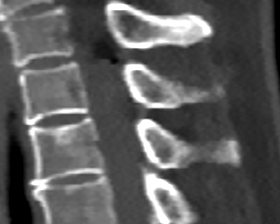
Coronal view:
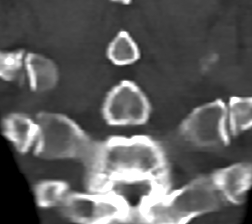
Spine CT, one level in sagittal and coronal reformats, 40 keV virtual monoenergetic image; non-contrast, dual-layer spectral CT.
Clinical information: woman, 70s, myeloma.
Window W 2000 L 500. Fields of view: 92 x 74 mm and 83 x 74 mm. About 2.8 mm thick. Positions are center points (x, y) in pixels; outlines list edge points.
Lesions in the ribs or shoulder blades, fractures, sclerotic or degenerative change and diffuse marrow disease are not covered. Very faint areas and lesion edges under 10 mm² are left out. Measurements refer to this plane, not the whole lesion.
The pictures show the cervical and thoracic spine.
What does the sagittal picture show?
- 5 x 4 mm focal osteolytic lesion, at center (164, 154).
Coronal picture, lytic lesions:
- 5 x 3 mm focal osteolytic lesion, at center (117, 111).
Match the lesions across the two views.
The lesion at center (164, 154) (sagittal) is the one at center (117, 111) (coronal): 4 mm front to back, 3 mm side to side, 5 mm tall.